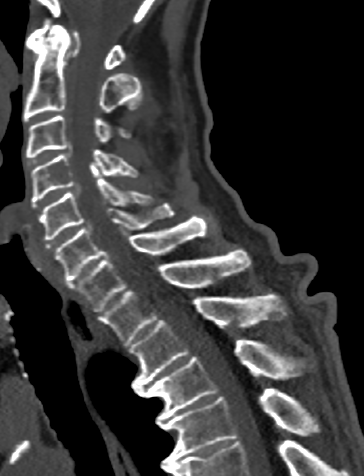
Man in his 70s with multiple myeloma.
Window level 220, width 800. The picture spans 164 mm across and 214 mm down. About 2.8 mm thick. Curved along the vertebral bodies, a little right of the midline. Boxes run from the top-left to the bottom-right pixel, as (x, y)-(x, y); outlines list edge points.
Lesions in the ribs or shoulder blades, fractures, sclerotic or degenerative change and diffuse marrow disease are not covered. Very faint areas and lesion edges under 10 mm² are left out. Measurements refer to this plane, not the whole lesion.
Sagittal reconstruction of a spine CT, conventional image; low-dose technique without contrast.
Levels shown: C1 to T5.
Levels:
C1: (27, 19)-(124, 69); C2: (25, 26)-(141, 120); C3: (27, 115)-(127, 156); C4: (32, 151)-(136, 204); C5: (39, 178)-(149, 240); C6: (56, 203)-(172, 283); C7: (71, 216)-(206, 310); T1: (100, 249)-(250, 344); T2: (130, 295)-(285, 387); T3: (136, 340)-(308, 422); T4: (161, 389)-(317, 465); T5: (163, 440)-(348, 475)
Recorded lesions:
- 15 x 8 mm lytic lesion, outline (44, 72) (52, 72) (57, 78) (57, 84) (55, 86) (57, 101) (55, 103) (52, 102) (52, 94) (41, 87) (42, 82) (39, 79).
- 11 x 9 mm lytic lesion, at (47, 162)-(70, 183).
- 7 x 5 mm lytic lesion, at (75, 239)-(89, 251).
- 10 x 8 mm lytic lesion, at (96, 270)-(116, 288).